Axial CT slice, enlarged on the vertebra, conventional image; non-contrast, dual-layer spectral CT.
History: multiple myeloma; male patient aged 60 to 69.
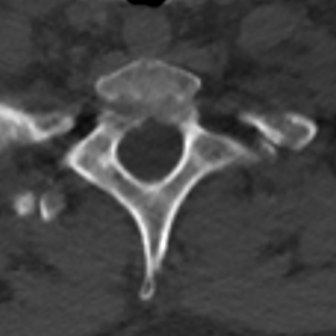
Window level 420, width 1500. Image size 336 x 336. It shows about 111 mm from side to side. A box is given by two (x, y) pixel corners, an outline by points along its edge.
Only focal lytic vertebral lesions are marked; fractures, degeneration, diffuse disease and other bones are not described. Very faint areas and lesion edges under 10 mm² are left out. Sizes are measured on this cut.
Cervical and thoracic spine.
Spine lesions on this image:
No focal lytic lesion is marked on this image.